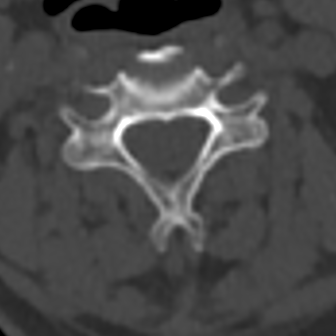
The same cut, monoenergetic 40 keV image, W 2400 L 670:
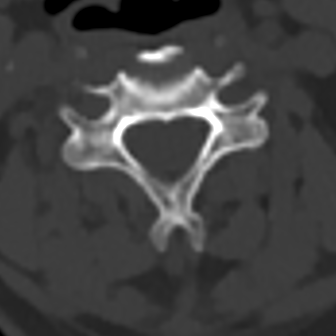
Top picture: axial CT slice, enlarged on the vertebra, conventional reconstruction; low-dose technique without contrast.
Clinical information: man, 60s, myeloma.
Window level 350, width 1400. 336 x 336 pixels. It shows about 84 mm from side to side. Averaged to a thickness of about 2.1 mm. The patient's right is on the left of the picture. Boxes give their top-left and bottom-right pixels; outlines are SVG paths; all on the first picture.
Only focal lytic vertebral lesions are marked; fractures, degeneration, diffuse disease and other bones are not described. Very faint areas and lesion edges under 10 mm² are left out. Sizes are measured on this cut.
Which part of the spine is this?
Region: cervical spine.
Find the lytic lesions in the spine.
No lytic lesion was outlined on this cut.